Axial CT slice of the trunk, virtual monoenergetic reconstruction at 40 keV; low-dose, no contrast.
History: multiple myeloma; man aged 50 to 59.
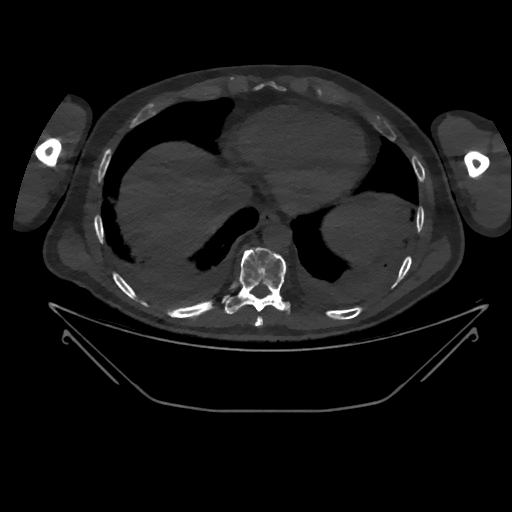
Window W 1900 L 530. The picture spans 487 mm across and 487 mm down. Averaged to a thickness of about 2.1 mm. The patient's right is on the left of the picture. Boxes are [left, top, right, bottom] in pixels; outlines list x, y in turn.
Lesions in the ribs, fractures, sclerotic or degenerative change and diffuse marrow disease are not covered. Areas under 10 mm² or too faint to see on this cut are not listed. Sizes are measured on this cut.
Thoracic spine.
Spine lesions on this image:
- 3.1 x 1.6 cm osteolytic lesion, in 3 parts (size of the first), [243, 254, 259, 285], [265, 259, 280, 287] and [257, 251, 268, 264].